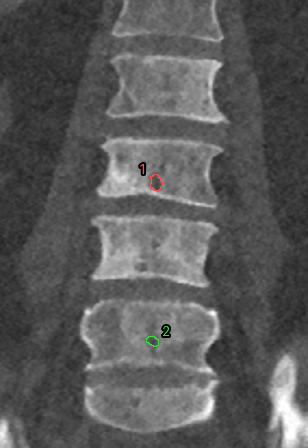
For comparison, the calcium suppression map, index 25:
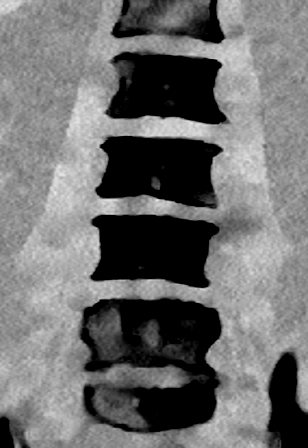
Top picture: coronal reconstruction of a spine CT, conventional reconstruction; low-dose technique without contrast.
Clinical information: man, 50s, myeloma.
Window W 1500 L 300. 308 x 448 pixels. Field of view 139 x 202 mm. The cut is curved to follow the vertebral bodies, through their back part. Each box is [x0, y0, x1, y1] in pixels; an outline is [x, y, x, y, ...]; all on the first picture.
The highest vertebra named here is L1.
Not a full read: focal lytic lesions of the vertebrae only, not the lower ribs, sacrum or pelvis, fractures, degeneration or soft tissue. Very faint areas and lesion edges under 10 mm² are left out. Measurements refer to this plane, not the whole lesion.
The image shows L1 to L5.
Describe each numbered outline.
1. 7 x 5 mm osteolytic lesion, at [151, 175, 161, 189].
2. 5 x 3 mm osteolytic lesion, at [147, 337, 157, 345].